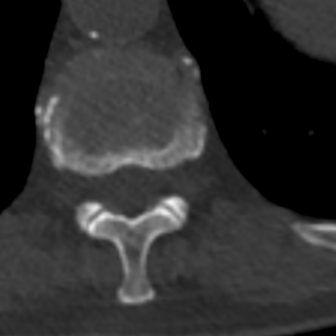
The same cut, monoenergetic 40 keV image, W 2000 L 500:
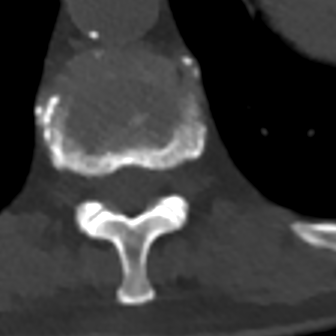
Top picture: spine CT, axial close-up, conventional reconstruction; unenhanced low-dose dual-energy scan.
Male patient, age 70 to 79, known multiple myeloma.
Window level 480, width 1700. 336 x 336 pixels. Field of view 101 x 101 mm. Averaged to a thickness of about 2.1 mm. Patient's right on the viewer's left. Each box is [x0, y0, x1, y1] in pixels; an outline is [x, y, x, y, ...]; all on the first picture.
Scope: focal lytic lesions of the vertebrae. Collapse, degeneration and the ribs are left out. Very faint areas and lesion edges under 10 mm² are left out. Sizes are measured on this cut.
The slice lies in the thoracic spine.
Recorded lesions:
No lytic lesion was outlined on this cut.